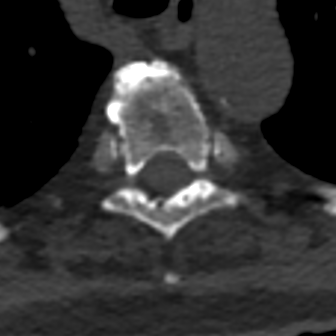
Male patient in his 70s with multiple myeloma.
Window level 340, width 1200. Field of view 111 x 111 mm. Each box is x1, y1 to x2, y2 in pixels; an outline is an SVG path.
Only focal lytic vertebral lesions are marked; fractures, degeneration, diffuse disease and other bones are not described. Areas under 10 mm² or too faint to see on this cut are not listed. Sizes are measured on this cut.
Axial CT slice, enlarged on the vertebra, conventional reconstruction; unenhanced low-dose dual-energy scan.
Thoracic spine.
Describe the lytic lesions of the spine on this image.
- 15 x 7 mm focal lytic lesion, outline M139 100L166 116L169 130L165 137L153 131L152 125L147 120L138 119L137 103Z.